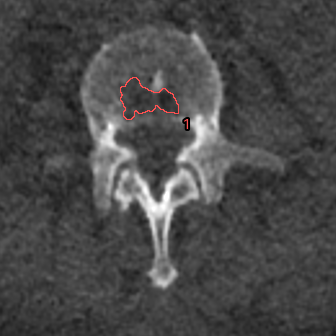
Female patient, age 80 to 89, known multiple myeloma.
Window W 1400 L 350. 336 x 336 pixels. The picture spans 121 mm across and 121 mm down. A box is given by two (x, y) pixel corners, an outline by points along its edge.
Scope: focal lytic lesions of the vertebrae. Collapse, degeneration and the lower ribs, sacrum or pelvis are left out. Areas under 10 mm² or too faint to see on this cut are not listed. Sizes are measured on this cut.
Axial CT of the spine, zoomed in, conventional reconstruction; non-contrast, dual-layer spectral CT.
Region: lumbar spine.
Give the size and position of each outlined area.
1. Focal osteolytic lesion, 22 x 14 mm, outline (133, 78) (148, 91) (159, 93) (164, 89) (171, 94) (177, 105) (177, 112) (167, 111) (155, 104) (151, 110) (139, 112) (135, 109) (133, 115) (127, 118) (124, 115) (126, 107) (121, 99) (123, 95) (121, 88) (125, 87); attenuation near -30 HU.